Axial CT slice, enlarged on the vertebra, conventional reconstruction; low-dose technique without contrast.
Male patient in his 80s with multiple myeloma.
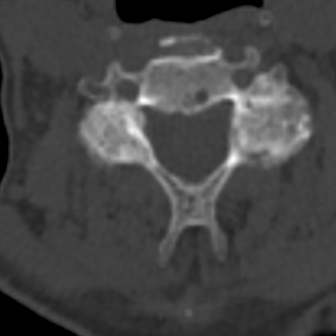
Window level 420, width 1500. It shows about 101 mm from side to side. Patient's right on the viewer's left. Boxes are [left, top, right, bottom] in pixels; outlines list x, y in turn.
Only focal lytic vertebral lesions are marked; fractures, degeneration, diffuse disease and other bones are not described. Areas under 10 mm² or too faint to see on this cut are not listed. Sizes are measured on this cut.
Region: cervical spine.
Levels in the slice: C4 and C5.
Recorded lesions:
No lytic lesion was outlined on this cut.